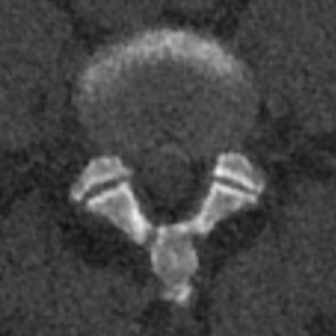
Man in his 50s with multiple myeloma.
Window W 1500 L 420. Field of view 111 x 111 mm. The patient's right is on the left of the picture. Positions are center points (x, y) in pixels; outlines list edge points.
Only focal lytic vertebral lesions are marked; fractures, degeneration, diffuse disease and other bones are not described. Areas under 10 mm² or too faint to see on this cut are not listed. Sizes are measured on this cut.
Axial CT slice, enlarged on the vertebra, standard (polyenergetic) image; low-dose technique without contrast.
The slice lies in the lumbar spine.
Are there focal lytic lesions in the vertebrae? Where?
No focal lytic lesion is marked on this image.